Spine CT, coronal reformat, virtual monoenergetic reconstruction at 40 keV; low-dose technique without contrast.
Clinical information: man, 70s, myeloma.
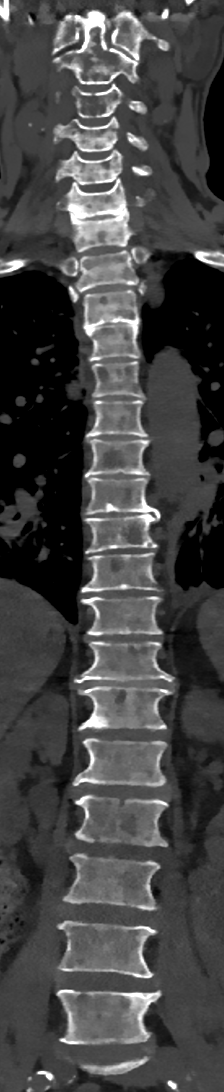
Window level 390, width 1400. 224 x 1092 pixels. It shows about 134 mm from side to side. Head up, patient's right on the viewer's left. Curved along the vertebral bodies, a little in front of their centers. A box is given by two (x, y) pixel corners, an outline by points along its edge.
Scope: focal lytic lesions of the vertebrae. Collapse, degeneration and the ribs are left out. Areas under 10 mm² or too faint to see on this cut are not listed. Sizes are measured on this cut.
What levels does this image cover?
The image shows C1 to L5.
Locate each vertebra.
C1: (54, 12)-(167, 58)
C2: (54, 19)-(136, 83)
C3: (72, 85)-(146, 117)
C4: (53, 118)-(146, 151)
C5: (55, 150)-(151, 184)
C6: (56, 179)-(152, 217)
C7: (71, 209)-(130, 251)
T1: (76, 251)-(138, 291)
T2: (84, 290)-(139, 328)
T3: (87, 325)-(139, 360)
T4: (92, 362)-(143, 396)
T5: (88, 401)-(146, 436)
T6: (86, 439)-(148, 475)
T7: (87, 478)-(157, 513)
T8: (86, 514)-(159, 552)
T9: (82, 554)-(159, 591)
T10: (82, 597)-(161, 633)
T11: (74, 642)-(173, 682)
T12: (79, 687)-(172, 729)
L1: (73, 739)-(166, 785)
L2: (76, 796)-(167, 846)
L3: (64, 854)-(159, 908)
L4: (58, 922)-(155, 976)
L5: (56, 990)-(160, 1043)
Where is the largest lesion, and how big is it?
22 x 10 mm focal lytic lesion, in 3 parts (size of the first), outline (97, 40) (99, 40) (99, 45) (103, 51) (113, 53) (118, 57) (119, 63) (117, 66) (117, 70) (113, 70) (113, 66) (106, 66) (101, 60) (99, 60) (97, 55) (94, 53) (92, 47) (96, 45) (95, 41), (82, 55)-(94, 80) and (90, 73)-(100, 79).
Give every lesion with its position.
22 x 10 mm focal lytic lesion, in 3 parts (size of the first), outline (97, 40) (99, 40) (99, 45) (103, 51) (113, 53) (118, 57) (119, 63) (117, 66) (117, 70) (113, 70) (113, 66) (106, 66) (101, 60) (99, 60) (97, 55) (94, 53) (92, 47) (96, 45) (95, 41), (82, 55)-(94, 80) and (90, 73)-(100, 79).
21 x 12 mm focal lytic lesion, at (76, 94)-(106, 115).
5 x 5 mm focal lytic lesion, at (102, 161)-(109, 168).
5 x 4 mm focal lytic lesion, at (105, 196)-(111, 202).
5 x 3 mm focal lytic lesion, at (100, 297)-(106, 302).
4 x 3 mm focal lytic lesion, at (124, 333)-(130, 338).
9 x 6 mm focal lytic lesion, at (98, 368)-(109, 381).
5 x 3 mm focal lytic lesion, at (125, 366)-(130, 373).
16 x 11 mm focal lytic lesion, at (102, 449)-(126, 467).
6 x 3 mm focal lytic lesion, at (126, 490)-(131, 498).
14 x 10 mm focal lytic lesion, at (124, 524)-(141, 543).
8 x 5 mm focal lytic lesion, at (111, 559)-(119, 571).
12 x 6 mm focal lytic lesion, at (128, 646)-(146, 656).
9 x 6 mm focal lytic lesion, at (115, 690)-(125, 704).
8 x 5 mm focal lytic lesion, at (77, 994)-(89, 1001).